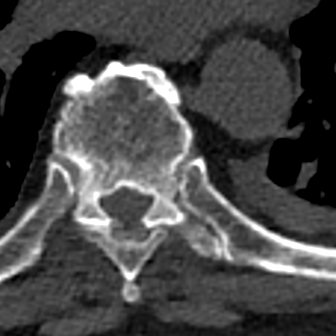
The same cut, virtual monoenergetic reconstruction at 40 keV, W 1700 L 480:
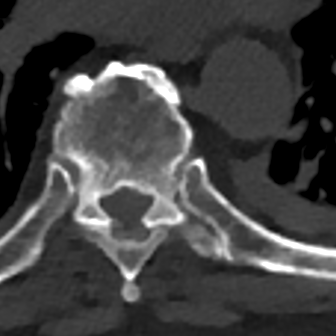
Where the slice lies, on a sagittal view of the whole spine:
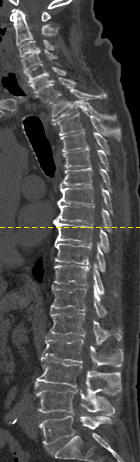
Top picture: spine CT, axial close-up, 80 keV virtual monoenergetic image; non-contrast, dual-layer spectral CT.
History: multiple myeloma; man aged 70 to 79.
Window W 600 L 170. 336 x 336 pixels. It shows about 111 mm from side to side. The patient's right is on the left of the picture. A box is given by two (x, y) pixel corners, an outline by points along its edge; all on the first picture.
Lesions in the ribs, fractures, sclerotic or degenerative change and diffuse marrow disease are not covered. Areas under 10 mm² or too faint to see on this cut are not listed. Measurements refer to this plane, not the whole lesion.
The slice cuts parts of T8 and T9.
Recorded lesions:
10 by 6 mm focal osteolytic lesion, at (118, 76)-(138, 102).